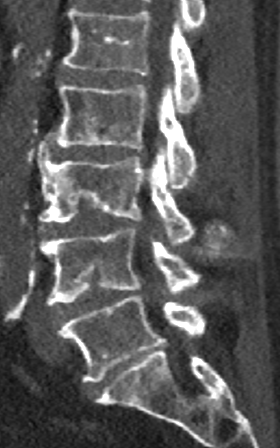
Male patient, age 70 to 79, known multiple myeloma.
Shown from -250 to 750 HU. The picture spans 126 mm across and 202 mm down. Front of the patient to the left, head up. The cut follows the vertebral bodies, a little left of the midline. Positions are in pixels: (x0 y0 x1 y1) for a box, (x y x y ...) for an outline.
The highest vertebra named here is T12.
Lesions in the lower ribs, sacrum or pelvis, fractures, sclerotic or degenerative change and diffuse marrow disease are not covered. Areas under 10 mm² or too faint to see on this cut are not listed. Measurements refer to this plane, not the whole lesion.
Sagittal CT reformat of the spine, conventional image; low-dose technique without contrast.
The image shows T12 to L5.
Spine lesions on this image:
[{"label": "osteolytic lesion", "size": "8 by 5 mm", "location": "(75 51 91 63)"},
{"label": "osteolytic lesion", "size": "10 by 7 mm", "location": "(68 92 84 114)"},
{"label": "osteolytic lesion", "size": "12 by 8 mm", "location": "(81 241 104 260)"}]